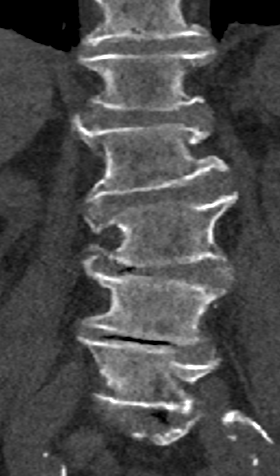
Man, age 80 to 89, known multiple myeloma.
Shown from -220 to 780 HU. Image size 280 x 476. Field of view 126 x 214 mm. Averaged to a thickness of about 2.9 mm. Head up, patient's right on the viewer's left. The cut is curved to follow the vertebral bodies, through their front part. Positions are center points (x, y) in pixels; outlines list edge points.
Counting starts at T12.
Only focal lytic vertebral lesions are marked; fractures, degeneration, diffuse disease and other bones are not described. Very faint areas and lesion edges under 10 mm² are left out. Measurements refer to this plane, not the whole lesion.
Spine CT, coronal reformat, conventional image; low-dose technique without contrast.
Vertebrae in view: T12 to L5.
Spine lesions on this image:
No focal lytic lesion is marked on this image.